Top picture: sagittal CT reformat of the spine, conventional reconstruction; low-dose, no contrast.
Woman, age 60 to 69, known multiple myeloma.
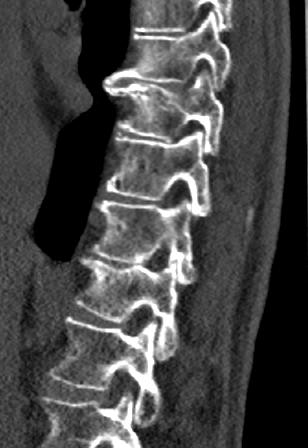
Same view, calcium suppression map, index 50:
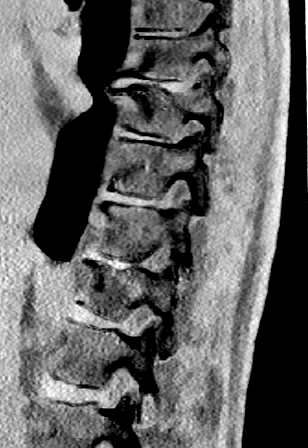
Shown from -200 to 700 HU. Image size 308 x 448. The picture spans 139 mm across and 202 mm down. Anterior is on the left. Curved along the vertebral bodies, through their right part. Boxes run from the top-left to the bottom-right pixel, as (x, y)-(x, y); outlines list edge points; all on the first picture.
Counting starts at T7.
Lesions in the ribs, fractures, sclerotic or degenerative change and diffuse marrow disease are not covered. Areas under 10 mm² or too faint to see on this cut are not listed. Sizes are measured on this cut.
Levels shown: T7 to L2.
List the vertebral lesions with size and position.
8 x 4 mm focal lytic lesion, at (165, 66)-(179, 76). 9 x 5 mm focal lytic lesion, at (163, 118)-(180, 132). Focal lytic lesion, 6 x 2 mm, at (176, 162)-(189, 167). 8 x 6 mm focal lytic lesion, at (128, 283)-(141, 297). Focal lytic lesion, 12 x 8 mm, at (93, 337)-(116, 363). 9 x 7 mm focal lytic lesion, at (73, 423)-(90, 438).
Total: six focal lytic lesions. The largest measures 12 x 8 mm.